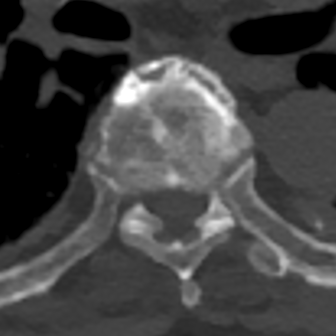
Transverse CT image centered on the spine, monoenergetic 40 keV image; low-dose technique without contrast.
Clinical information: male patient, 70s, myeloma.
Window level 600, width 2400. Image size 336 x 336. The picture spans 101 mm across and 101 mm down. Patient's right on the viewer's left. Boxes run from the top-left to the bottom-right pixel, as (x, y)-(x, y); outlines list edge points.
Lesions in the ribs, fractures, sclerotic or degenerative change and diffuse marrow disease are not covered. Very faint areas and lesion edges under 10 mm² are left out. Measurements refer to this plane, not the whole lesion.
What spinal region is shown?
Region: thoracic spine.
The slice cuts parts of T5, T6 and T7.
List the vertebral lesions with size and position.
No focal lytic lesion is marked on this image.